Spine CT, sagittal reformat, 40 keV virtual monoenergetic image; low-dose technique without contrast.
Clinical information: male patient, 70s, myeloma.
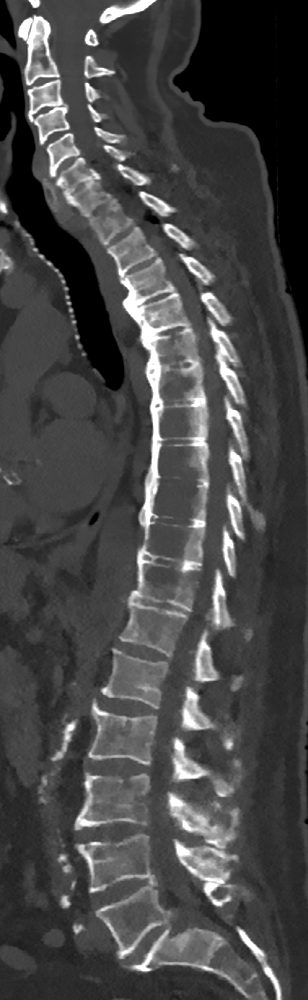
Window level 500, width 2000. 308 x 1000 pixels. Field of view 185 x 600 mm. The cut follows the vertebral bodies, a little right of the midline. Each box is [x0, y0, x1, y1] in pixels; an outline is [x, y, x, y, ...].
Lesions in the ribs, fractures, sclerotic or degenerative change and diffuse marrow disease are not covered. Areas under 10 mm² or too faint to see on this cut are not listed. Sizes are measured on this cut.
Vertebrae in view: C1 to L5.
Levels:
C1: [18, 18, 98, 46]
C2: [25, 17, 114, 84]
C3: [28, 80, 98, 115]
C4: [29, 104, 100, 143]
C5: [47, 128, 124, 176]
C6: [57, 146, 129, 198]
C7: [67, 164, 149, 217]
T1: [90, 192, 172, 244]
T2: [108, 224, 191, 276]
T3: [121, 254, 212, 307]
T4: [126, 293, 230, 337]
T5: [142, 321, 238, 371]
T6: [147, 353, 245, 406]
T7: [150, 401, 247, 454]
T8: [145, 443, 263, 528]
T9: [139, 482, 245, 539]
T10: [138, 519, 235, 576]
T11: [131, 557, 230, 627]
T12: [119, 598, 242, 690]
L1: [102, 650, 233, 749]
L2: [88, 704, 233, 796]
L3: [75, 774, 237, 847]
L4: [77, 835, 237, 892]
L5: [96, 882, 248, 957]
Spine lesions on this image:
8 x 5 mm lytic lesion, at [39, 56, 48, 69]. Lytic lesion, 15 x 7 mm, in 2 parts (size of the first), [160, 350, 184, 362] and [164, 334, 181, 346]. 21 x 14 mm lytic lesion, at [160, 375, 193, 399]. 23 x 18 mm lytic lesion, outline [170, 408, 185, 408, 188, 411, 185, 414, 188, 416, 189, 428, 185, 436, 161, 436, 160, 421, 163, 418, 165, 409]. 29 x 20 mm lytic lesion, outline [161, 447, 189, 447, 190, 457, 186, 459, 186, 462, 189, 467, 195, 469, 198, 476, 194, 479, 180, 478, 178, 476, 161, 479, 158, 472, 158, 456]. Lytic lesion, 30 x 20 mm, outline [161, 484, 195, 486, 197, 488, 191, 502, 192, 517, 176, 518, 169, 515, 157, 515, 153, 512, 156, 494]. Lytic lesion, 26 x 19 mm, outline [154, 524, 172, 526, 184, 530, 188, 538, 185, 541, 181, 556, 169, 557, 155, 554, 148, 550, 150, 545, 148, 541, 150, 538, 150, 526]. Lytic lesion, 21 x 12 mm, at [145, 567, 178, 586]. 9 x 6 mm lytic lesion, at [187, 572, 200, 581]. 5 x 3 mm lytic lesion, at [108, 734, 114, 740]. 20 x 16 mm lytic lesion, at [122, 901, 152, 931].
Total: eleven lytic lesions. The largest measures 30 x 20 mm.